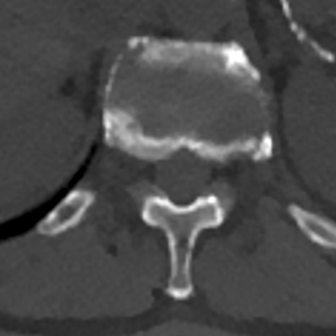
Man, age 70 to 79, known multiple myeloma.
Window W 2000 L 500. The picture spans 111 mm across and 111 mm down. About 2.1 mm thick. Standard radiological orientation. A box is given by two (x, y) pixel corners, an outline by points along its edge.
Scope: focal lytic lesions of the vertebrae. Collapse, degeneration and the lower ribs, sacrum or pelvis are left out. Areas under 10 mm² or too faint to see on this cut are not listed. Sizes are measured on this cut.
Axial CT of the spine, zoomed in, monoenergetic 40 keV image; low-dose technique without contrast.
The slice lies in the thoracic and lumbar spine.
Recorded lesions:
No lytic lesion was outlined on this cut.